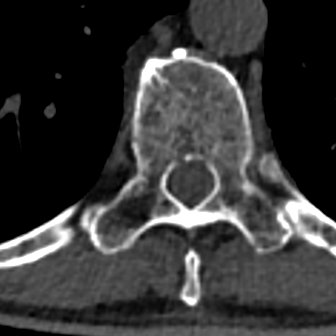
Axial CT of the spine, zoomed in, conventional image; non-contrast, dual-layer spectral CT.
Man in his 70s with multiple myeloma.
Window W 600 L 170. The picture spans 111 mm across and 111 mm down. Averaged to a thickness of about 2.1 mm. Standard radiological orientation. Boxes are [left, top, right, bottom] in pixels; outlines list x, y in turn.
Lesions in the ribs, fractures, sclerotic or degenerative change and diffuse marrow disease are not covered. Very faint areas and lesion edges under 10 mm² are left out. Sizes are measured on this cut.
The slice lies in the thoracic spine.
The slice cuts parts of T9 and T10.
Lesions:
Focal lytic lesion, 7 by 6 mm, at [140, 107, 159, 128].
Focal lytic lesion, 14 by 7 mm, at [163, 63, 205, 84].